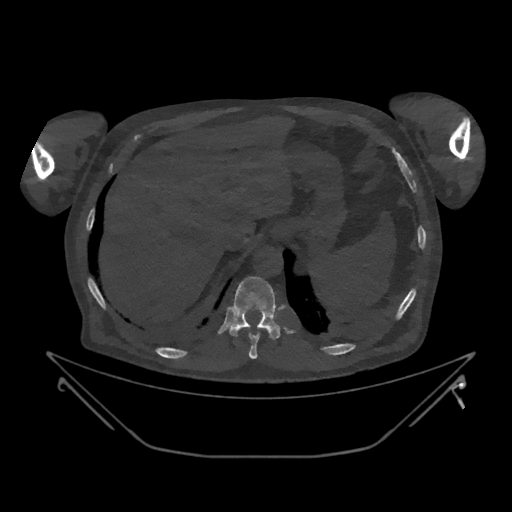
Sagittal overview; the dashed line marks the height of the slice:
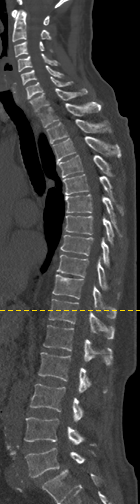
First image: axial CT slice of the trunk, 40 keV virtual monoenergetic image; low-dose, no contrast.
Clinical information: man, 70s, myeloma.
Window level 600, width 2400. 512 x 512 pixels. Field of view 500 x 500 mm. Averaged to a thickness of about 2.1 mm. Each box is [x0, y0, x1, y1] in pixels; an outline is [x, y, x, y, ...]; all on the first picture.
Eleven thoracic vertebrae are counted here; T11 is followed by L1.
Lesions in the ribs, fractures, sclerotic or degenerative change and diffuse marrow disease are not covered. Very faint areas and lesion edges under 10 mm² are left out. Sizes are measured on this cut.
Levels in the slice: T10 and T11.
Vertebra: [229, 277, 279, 338].
Spine lesions on this image:
No lytic lesion was outlined on this cut.